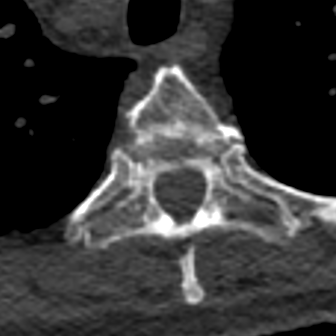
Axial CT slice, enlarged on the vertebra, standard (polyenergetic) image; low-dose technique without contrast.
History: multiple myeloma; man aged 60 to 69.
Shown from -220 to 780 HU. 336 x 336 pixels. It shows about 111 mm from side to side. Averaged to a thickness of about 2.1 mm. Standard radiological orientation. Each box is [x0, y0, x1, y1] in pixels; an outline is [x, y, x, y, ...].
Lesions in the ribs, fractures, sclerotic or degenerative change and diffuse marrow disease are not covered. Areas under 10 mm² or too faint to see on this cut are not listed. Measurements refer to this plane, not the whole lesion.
Thoracic spine.
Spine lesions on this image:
Lytic lesion, 1.0 x 0.5 cm, at [138, 107, 166, 125]. Lytic lesion, 0.9 x 0.5 cm, at [165, 77, 180, 102].
Total: two lytic lesions.